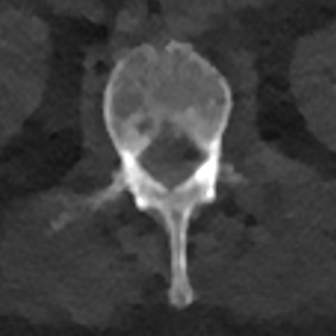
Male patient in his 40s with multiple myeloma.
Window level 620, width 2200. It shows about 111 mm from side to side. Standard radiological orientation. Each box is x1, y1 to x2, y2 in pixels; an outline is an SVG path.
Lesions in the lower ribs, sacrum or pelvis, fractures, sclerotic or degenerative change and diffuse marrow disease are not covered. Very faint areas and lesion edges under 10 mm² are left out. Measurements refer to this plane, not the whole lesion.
Spine CT, axial close-up, virtual monoenergetic reconstruction at 40 keV; low-dose, no contrast.
The slice lies in the lumbar spine.
Recorded lesions:
| Label | Size on this cut | Position |
|---|---|---|
| osteolytic lesion | 11 x 8 mm | in 2 parts (size of the first), x1=115 y1=91 x2=145 y2=116 and x1=136 y1=117 x2=153 y2=131 |